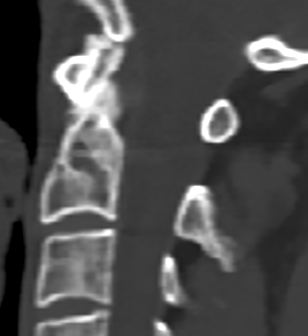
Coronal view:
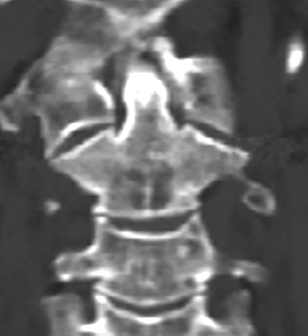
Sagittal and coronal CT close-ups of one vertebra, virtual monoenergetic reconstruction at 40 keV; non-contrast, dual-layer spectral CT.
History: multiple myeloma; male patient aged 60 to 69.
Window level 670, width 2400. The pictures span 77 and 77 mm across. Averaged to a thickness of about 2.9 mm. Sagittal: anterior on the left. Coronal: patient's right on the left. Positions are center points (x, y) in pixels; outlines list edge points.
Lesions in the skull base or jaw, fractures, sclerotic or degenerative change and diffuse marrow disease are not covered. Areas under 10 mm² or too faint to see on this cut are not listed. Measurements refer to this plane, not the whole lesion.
The pictures show the cervical spine.
Centered on C2. Neighbors in view: C1, C3 and C4.
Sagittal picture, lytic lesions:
17 mm focal lytic lesion, outline (74, 143) (83, 144) (84, 155) (103, 174) (103, 188) (107, 194) (104, 205) (92, 199) (92, 190) (96, 185) (92, 175) (82, 168) (73, 167).
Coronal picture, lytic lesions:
- 10 mm focal lytic lesion, in 3 parts (size of the first), center (159, 189), center (135, 176) and center (135, 199).
- Partly shown focal lytic lesion, at center (175, 324).